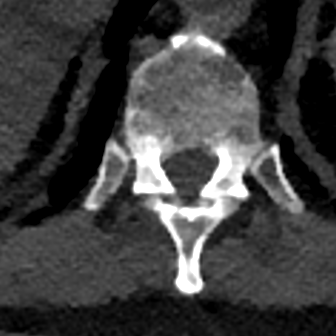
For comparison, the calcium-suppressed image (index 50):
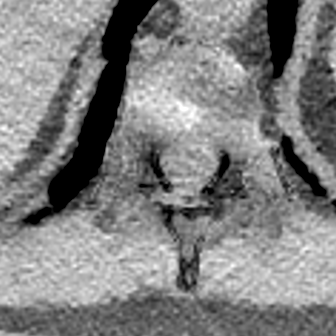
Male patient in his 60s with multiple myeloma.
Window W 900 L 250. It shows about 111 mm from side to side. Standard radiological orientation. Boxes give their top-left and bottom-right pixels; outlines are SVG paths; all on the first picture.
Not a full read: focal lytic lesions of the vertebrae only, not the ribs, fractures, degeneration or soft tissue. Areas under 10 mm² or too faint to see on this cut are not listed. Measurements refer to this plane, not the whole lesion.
First image: transverse CT image centered on the spine, 40 keV virtual monoenergetic image; unenhanced low-dose dual-energy scan.
The slice lies in the thoracic spine.
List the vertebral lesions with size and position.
| Finding | Size | Location |
|---|---|---|
| osteolytic lesion | 15 by 7 mm | outline M203 62H218L220 66L223 62H232L234 67L244 74V77L238 83L232 81L220 83L219 74L209 72L203 66Z |
| osteolytic lesion | 6 by 3 mm | x1=231 y1=127 x2=244 y2=140 |